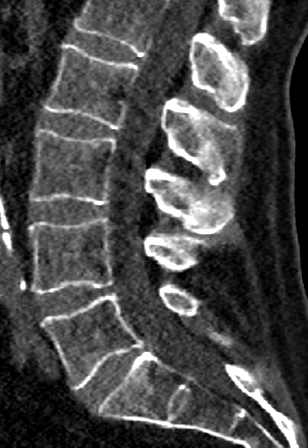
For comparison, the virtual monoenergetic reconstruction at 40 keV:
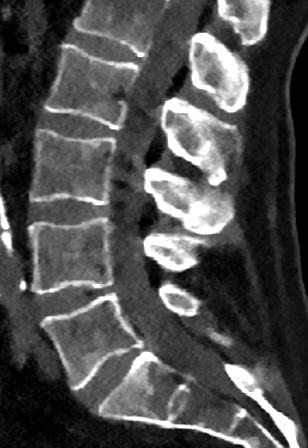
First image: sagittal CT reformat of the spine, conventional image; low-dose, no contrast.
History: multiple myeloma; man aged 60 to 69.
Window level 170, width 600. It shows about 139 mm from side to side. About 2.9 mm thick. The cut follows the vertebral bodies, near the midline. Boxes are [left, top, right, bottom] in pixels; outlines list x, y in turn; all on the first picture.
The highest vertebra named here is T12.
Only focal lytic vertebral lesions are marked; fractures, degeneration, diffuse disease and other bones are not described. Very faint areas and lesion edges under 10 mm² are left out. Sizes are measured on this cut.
Vertebrae in view: T12 to L5.
Findings:
Partly visible lytic lesion, outline [92, 0, 165, 0, 165, 4, 159, 10, 161, 19, 156, 31, 143, 44, 140, 36, 134, 39, 128, 34, 116, 35, 106, 28, 102, 31, 89, 29, 88, 16, 92, 10].
Total: one lytic lesion.